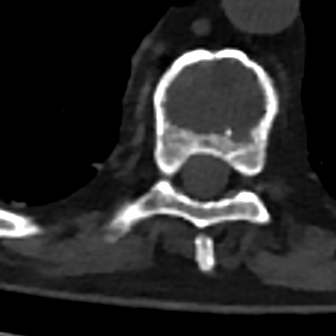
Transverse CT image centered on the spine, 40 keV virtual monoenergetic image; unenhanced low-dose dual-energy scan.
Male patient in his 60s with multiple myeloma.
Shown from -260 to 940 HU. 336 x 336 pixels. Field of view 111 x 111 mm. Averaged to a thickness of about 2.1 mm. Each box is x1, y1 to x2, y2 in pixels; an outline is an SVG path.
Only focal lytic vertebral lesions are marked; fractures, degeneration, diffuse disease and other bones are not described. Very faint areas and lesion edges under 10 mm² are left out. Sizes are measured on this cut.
Region: thoracic spine.
The slice cuts parts of T8 and T9.
The vertebra's cross-section is at x1=110 y1=51 x2=277 y2=231.
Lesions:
| Finding | Size | Location |
|---|---|---|
| lytic lesion | 33 x 27 mm | outline M228 58L256 75L263 96L264 113L248 129V140L234 141L229 127L222 133H197L173 124L166 117V91L172 81L188 66Z |